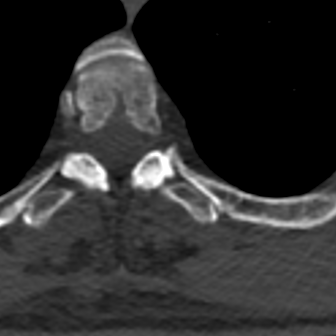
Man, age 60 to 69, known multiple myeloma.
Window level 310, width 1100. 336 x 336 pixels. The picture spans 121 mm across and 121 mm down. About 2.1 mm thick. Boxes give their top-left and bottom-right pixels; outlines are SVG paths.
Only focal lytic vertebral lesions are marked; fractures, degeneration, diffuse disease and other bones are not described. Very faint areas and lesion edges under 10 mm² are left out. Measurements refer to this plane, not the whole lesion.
Spine CT, axial close-up, conventional image; unenhanced low-dose dual-energy scan.
Thoracic spine.
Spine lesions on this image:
- 11 x 4 mm focal osteolytic lesion, at x1=113 y1=88 x2=125 y2=117.